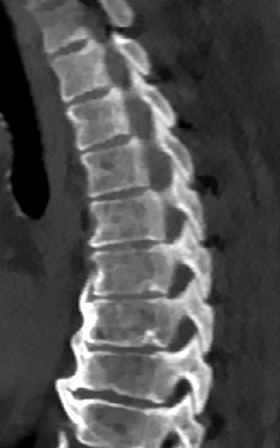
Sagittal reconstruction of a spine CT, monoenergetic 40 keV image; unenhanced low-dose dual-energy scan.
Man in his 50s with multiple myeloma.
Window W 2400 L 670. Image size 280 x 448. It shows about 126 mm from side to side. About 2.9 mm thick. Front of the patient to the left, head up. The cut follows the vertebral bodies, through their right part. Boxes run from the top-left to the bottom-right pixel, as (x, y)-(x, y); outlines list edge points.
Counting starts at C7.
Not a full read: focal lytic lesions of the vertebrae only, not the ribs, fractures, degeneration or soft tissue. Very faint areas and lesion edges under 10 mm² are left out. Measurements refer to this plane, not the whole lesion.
The image shows C7 to T9.
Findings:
[{"label": "focal osteolytic lesion", "size": "7 x 5 mm", "location": "(101, 159)-(113, 169)"},
{"label": "focal osteolytic lesion", "size": "7 x 5 mm", "location": "(132, 204)-(143, 217)"},
{"label": "focal osteolytic lesion", "size": "8 x 5 mm", "location": "(140, 309)-(154, 321)"},
{"label": "focal osteolytic lesion", "size": "6 x 4 mm", "location": "(114, 424)-(126, 432)"}]